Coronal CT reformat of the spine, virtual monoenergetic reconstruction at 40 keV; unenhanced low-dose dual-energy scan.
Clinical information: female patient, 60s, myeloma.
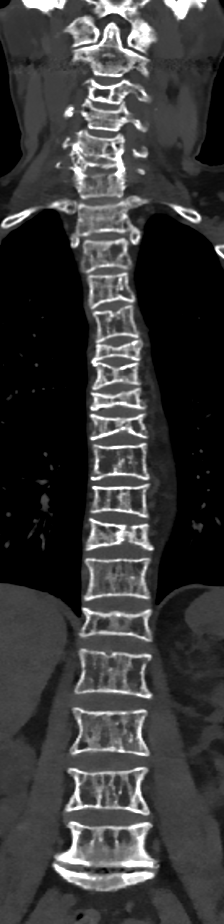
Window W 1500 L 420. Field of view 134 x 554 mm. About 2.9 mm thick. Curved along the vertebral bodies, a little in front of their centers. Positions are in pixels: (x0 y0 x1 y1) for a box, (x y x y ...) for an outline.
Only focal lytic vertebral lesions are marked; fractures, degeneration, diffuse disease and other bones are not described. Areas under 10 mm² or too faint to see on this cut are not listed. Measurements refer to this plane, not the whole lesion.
The image shows C1 to L5.
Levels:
C1: (67 15 155 52)
C2: (73 23 148 76)
C3: (85 79 148 103)
C4: (65 100 145 131)
C5: (62 130 124 158)
C6: (55 148 147 173)
C7: (74 169 126 198)
T1: (76 201 131 235)
T2: (81 239 131 271)
T3: (88 273 134 308)
T4: (93 306 139 341)
T5: (93 341 142 362)
T6: (93 363 139 388)
T7: (91 389 145 409)
T8: (91 415 147 438)
T9: (91 443 148 479)
T10: (91 484 148 516)
T11: (86 519 153 549)
T12: (84 558 150 599)
L1: (80 608 152 640)
L2: (75 650 151 697)
L3: (71 708 148 755)
L4: (65 768 148 814)
L5: (57 821 155 867)
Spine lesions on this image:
16 by 10 mm lytic lesion, at (99 48 124 64).
9 by 5 mm lytic lesion, at (94 89 108 96).
8 by 4 mm lytic lesion, at (112 89 118 100).
7 by 4 mm lytic lesion, at (106 146 112 156).
11 by 7 mm lytic lesion, in 2 parts (size of the first), (95 176 108 192) and (85 177 95 185).
7 by 3 mm lytic lesion, at (101 221 110 226).
12 by 6 mm lytic lesion, at (84 250 96 268).
13 by 8 mm lytic lesion, at (103 245 122 259).
12 by 6 mm lytic lesion, in 2 parts (size of the first), (112 287 130 297) and (94 289 103 302).
22 by 14 mm lytic lesion, outline (127 309 129 310 129 320 131 323 132 331 127 326 124 326 123 330 119 332 117 332 114 328 110 330 110 328 108 327 106 329 106 334 104 334 101 327 101 322 99 320 99 316 104 316 104 319 109 322 112 320 113 317 124 321 125 312).
6 by 3 mm lytic lesion, in 2 parts (size of the first), (123 369 132 374) and (104 368 111 373).
6 by 5 mm lytic lesion, at (107 421 115 429).
8 by 5 mm lytic lesion, at (130 421 140 432).
29 by 15 mm lytic lesion, outline (119 449 126 449 129 451 140 449 142 452 140 458 142 465 141 473 124 470 124 457 118 459 113 465 111 471 101 473 99 470 99 461 103 456 99 455 99 451).
14 by 8 mm lytic lesion, in 3 parts (size of the first), (129 490 141 510), (98 490 106 506) and (110 491 119 507).
12 by 5 mm lytic lesion, in 2 parts (size of the first), (97 525 116 533) and (136 529 140 537).
16 by 7 mm lytic lesion, in 3 parts (size of the first), (98 566 109 592), (132 562 142 576) and (117 578 127 590).
12 by 9 mm lytic lesion, in 3 parts (size of the first), (130 617 144 635), (96 619 108 629) and (85 624 92 632).
21 by 14 mm lytic lesion, in 4 parts (size of the first), (85 655 108 688), (127 659 143 691), (109 658 116 667) and (117 680 121 687).
22 by 9 mm lytic lesion, in 5 parts (size of the first), (122 714 137 750), (99 727 109 746), (77 737 87 749), (111 715 119 720) and (117 723 122 731).
19 by 8 mm lytic lesion, in 6 parts (size of the first), (114 776 129 806), (81 778 95 804), (128 774 135 786), (104 775 109 784), (109 789 114 800) and (101 797 105 805).
17 by 12 mm lytic lesion, in 2 parts (size of the first), (104 829 131 848) and (79 829 92 845).